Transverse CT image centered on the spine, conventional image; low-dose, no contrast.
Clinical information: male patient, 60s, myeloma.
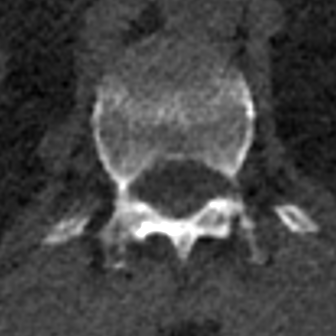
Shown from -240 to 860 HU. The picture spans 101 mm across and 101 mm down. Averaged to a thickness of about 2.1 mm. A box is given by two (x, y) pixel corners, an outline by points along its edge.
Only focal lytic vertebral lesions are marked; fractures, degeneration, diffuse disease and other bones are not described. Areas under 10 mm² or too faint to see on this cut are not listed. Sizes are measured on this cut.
Thoracic spine.
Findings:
No lytic lesion was outlined on this cut.